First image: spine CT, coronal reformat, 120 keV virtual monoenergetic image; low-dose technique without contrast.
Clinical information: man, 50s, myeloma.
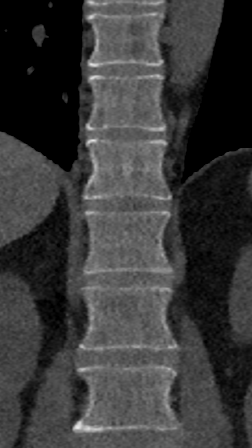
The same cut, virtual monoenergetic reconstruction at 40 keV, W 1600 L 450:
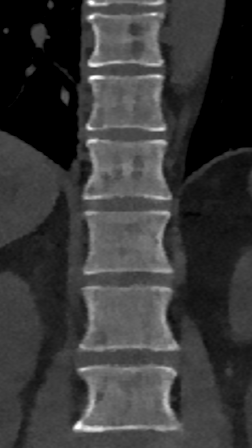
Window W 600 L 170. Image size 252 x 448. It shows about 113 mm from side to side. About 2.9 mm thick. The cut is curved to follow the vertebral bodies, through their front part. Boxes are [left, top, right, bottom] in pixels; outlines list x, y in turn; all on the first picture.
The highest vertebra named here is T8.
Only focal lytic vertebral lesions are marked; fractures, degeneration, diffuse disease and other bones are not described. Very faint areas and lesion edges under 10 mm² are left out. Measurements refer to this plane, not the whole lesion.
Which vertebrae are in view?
Levels shown: T8 to L2.
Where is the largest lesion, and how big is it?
11 x 5 mm focal lytic lesion, at [131, 156, 143, 178].
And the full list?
7 x 6 mm focal lytic lesion, at [129, 22, 142, 36].
8 x 6 mm focal lytic lesion, at [130, 41, 143, 55].
11 x 5 mm focal lytic lesion, at [131, 156, 143, 178].
7 x 5 mm focal lytic lesion, at [96, 332, 106, 344].